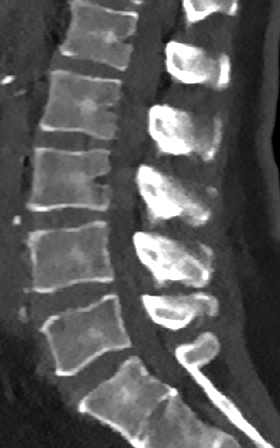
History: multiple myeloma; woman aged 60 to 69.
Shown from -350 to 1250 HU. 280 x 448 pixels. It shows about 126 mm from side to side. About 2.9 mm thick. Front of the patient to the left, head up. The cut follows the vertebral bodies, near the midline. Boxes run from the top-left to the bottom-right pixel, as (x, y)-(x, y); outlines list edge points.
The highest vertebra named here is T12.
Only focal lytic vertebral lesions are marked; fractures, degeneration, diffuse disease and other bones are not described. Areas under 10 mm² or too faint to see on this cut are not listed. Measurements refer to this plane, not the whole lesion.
Sagittal CT reformat of the spine, 40 keV virtual monoenergetic image; unenhanced low-dose dual-energy scan.
Vertebrae in view: T12 to L5.
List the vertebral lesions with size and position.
No focal lytic lesion is marked on this image.